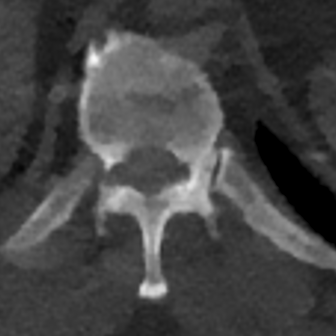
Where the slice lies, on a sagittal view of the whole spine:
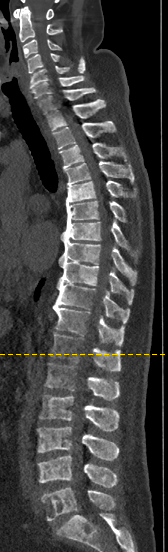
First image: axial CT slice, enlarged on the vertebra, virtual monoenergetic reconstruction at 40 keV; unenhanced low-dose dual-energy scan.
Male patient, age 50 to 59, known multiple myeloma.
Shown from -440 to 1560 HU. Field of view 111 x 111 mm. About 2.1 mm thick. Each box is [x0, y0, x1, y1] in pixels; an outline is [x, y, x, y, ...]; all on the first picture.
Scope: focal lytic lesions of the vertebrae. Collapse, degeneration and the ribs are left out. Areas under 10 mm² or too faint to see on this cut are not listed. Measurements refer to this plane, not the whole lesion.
The slice passes through T12.
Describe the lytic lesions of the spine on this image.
Lytic lesion, 18 x 5 mm, seen as 2 separate areas, of which the first was measured, outline [133, 91, 144, 97, 153, 97, 157, 94, 175, 100, 177, 104, 168, 114, 161, 110, 155, 99, 149, 102, 126, 99, 125, 96] and [181, 86, 198, 101].
Summary: one lytic lesion.